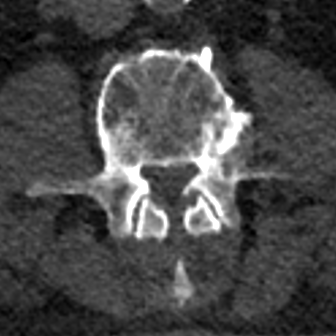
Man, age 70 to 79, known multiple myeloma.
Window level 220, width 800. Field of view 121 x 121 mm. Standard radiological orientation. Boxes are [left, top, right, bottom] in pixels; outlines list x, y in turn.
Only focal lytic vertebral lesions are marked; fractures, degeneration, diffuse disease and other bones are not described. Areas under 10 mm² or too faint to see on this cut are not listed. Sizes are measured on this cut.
Axial CT of the spine, zoomed in, conventional reconstruction; low-dose, no contrast.
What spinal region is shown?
Lumbar spine.
Levels in the slice: L2 and L3.
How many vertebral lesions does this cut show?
Three focal osteolytic lesions.
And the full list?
18 x 10 mm focal osteolytic lesion, outline [113, 78, 117, 78, 136, 92, 136, 102, 132, 106, 118, 107, 117, 118, 106, 125, 104, 115, 105, 113, 112, 113, 107, 106, 115, 92].
10 x 3 mm focal osteolytic lesion, at [113, 186, 125, 212].
10 x 6 mm focal osteolytic lesion, outline [201, 88, 206, 91, 212, 102, 219, 103, 216, 109, 208, 106, 203, 110, 200, 109, 192, 95].